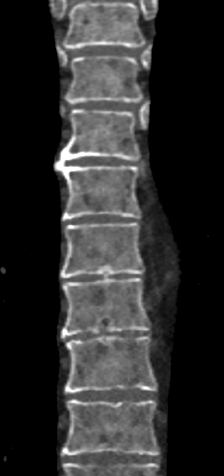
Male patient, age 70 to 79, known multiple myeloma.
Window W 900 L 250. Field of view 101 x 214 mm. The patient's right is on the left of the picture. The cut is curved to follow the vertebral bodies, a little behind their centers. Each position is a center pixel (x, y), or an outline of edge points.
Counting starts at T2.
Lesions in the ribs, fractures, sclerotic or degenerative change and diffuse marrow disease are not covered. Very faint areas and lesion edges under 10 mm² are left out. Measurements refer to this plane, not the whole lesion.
Coronal CT reformat of the spine, conventional reconstruction; low-dose technique without contrast.
The image shows T2 to T10.
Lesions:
6 mm osteolytic lesion, at center (129, 82).
4 mm osteolytic lesion, at center (86, 198).
7 mm osteolytic lesion, at center (75, 237).
7 mm osteolytic lesion, at center (98, 297).
4 mm osteolytic lesion, at center (105, 321).
6 mm osteolytic lesion, at center (132, 308).
6 mm osteolytic lesion, at center (80, 371).